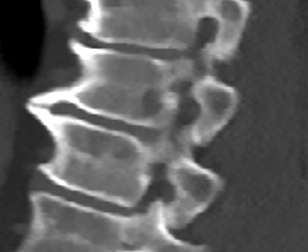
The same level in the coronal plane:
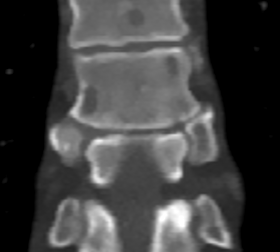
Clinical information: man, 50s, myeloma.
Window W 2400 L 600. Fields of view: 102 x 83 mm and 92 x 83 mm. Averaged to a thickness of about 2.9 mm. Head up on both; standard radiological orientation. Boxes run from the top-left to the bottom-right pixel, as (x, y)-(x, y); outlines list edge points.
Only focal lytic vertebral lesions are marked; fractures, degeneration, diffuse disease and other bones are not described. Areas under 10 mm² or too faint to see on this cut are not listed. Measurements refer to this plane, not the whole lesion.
Spine CT, one level in sagittal and coronal reformats, 40 keV virtual monoenergetic image; non-contrast, dual-layer spectral CT.
The pictures show the thoracic spine.
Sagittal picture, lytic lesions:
Osteolytic lesion, partly shown, at (106, 0)-(120, 6). Osteolytic lesion, 10 x 6 mm, at (142, 88)-(161, 116).
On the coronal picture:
7 x 5 mm osteolytic lesion, at (126, 9)-(143, 27). Osteolytic lesion, 10 x 5 mm, at (82, 86)-(96, 113). 5 x 3 mm osteolytic lesion, at (167, 58)-(176, 71).
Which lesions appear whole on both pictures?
Sagittal (142, 88)-(161, 116) matches coronal (82, 86)-(96, 113); AP 6 mm, transverse 5 mm, craniocaudal 9 mm.